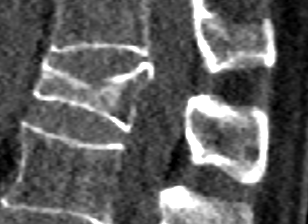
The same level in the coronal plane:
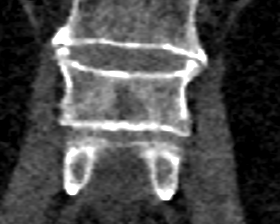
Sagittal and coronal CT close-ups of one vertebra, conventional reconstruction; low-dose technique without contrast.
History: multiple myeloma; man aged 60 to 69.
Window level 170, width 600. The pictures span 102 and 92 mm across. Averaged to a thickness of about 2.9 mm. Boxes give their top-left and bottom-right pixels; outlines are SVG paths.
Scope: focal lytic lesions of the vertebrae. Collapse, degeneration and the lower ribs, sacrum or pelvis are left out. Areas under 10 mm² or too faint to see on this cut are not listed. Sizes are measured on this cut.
Thoracic and lumbar spine.
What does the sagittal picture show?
Focal lytic lesion, 14 x 7 mm, outline M130 81L136 85L138 104L129 108L126 120L122 121L113 115V112L119 106V96L122 90Z; mean about 50 HU. Focal lytic lesion, 4 x 4 mm, at x1=247 y1=148 x2=258 y2=159.
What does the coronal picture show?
Partly visible focal lytic lesion, at x1=78 y1=0 x2=97 y2=10. 12 x 9 mm focal lytic lesion, at x1=114 y1=84 x2=142 y2=119; mean about 50 HU.
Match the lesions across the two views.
The lesion at x1=113 y1=81 x2=138 y2=121 (sagittal) is the one at x1=114 y1=84 x2=142 y2=119 (coronal): 8 mm front to back, 9 mm side to side, 13 mm tall.